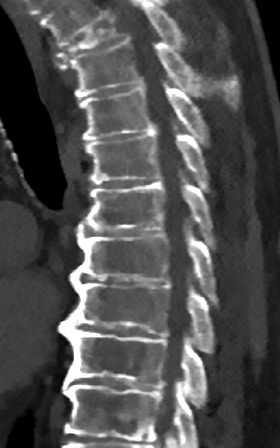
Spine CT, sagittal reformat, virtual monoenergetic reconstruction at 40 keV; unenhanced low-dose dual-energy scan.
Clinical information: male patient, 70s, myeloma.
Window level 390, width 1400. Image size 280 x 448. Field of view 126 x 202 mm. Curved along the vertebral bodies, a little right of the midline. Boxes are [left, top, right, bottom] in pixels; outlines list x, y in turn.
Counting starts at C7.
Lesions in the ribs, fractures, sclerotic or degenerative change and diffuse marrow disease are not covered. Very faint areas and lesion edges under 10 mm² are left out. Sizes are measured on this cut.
Levels shown: C7 to T11.
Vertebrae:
C7: [25, 0, 50, 13]; T1: [42, 0, 162, 45]; T2: [57, 3, 184, 67]; T3: [70, 40, 234, 97]; T4: [81, 86, 207, 141]; T5: [86, 132, 208, 186]; T6: [87, 183, 212, 243]; T7: [72, 225, 216, 300]; T8: [67, 276, 212, 352]; T9: [59, 321, 206, 406]; T10: [63, 383, 197, 447]; T11: [62, 438, 177, 447]
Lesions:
- Osteolytic lesion, 19 x 13 mm, outline [90, 392, 94, 392, 104, 397, 118, 396, 121, 398, 121, 405, 111, 413, 118, 421, 116, 425, 112, 426, 109, 424, 109, 414, 103, 407, 89, 407, 85, 404, 85, 397].